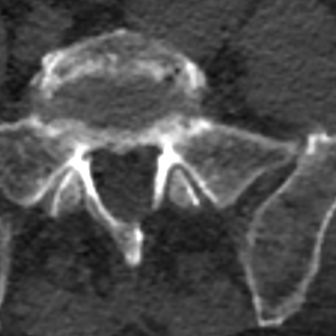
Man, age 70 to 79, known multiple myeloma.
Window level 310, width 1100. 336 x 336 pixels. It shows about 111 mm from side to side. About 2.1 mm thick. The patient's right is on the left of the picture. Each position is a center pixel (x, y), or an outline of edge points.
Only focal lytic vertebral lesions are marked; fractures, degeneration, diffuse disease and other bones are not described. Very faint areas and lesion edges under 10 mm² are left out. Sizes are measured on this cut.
Transverse CT image centered on the spine, standard (polyenergetic) image; low-dose technique without contrast.
The slice lies in the lumbar spine.
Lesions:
No lytic lesion is recorded on this cut.